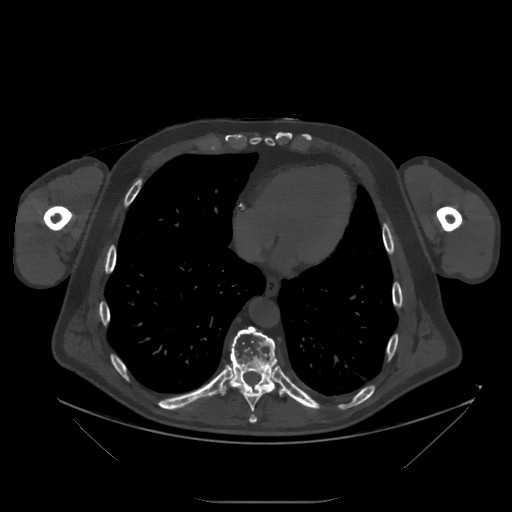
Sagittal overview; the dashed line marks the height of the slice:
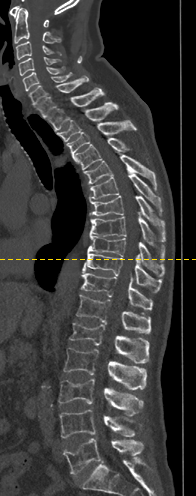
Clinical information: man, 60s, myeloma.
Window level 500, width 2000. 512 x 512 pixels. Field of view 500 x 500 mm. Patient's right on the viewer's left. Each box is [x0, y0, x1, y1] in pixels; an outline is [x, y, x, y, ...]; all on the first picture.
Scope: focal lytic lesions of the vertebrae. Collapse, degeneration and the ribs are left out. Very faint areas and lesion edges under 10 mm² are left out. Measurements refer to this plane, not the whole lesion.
First image: CT, axial slice, full field of view, virtual monoenergetic reconstruction at 40 keV; low-dose technique without contrast.
Levels in the slice: T8, T9 and T10.
The vertebra's cross-section is at [222, 327, 281, 393].
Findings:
Focal osteolytic lesion, 31 x 24 mm, in 4 parts (size of the first), outline [246, 334, 252, 334, 253, 336, 261, 339, 261, 341, 257, 341, 259, 345, 256, 348, 259, 357, 257, 354, 252, 354, 250, 356, 243, 354, 242, 357, 237, 359, 236, 357, 239, 355, 239, 353, 235, 349, 237, 339, 241, 335], [261, 346, 269, 353], [261, 355, 269, 361] and [237, 361, 241, 364]. Focal osteolytic lesion, 5 x 3 mm, at [248, 365, 252, 367].
In all, two focal osteolytic lesions on this image. Largest: 31 x 24 mm.